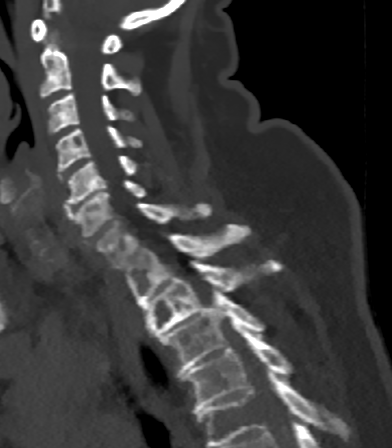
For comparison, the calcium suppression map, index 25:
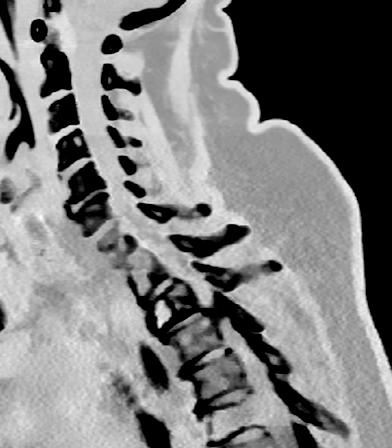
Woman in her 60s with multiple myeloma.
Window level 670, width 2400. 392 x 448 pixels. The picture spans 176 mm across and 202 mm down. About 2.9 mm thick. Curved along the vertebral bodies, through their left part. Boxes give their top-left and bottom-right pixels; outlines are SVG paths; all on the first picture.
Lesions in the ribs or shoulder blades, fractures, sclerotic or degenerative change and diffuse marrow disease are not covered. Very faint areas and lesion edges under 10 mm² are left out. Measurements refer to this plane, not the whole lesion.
First image: sagittal CT reformat of the spine, virtual monoenergetic reconstruction at 40 keV; non-contrast, dual-layer spectral CT.
Levels shown: C1 to T6.
Spine lesions on this image:
Focal lytic lesion, 12 by 8 mm, at x1=130 y1=268 x2=148 y2=293.
Focal lytic lesion, 11 by 7 mm, at x1=156 y1=301 x2=170 y2=325.
Focal lytic lesion, 12 by 7 mm, at x1=180 y1=334 x2=202 y2=352.
Focal lytic lesion, 18 by 11 mm, outline M232 364H235L237 368L230 371H219L220 377L226 380V385L224 387L214 384L206 377L199 376L202 374L204 368L211 365L219 366Z.
Focal lytic lesion, 27 by 13 mm, outline M255 397L259 399L263 420L248 425H240L224 434L221 438L214 439L212 435L214 433V414L216 411L243 406Z.